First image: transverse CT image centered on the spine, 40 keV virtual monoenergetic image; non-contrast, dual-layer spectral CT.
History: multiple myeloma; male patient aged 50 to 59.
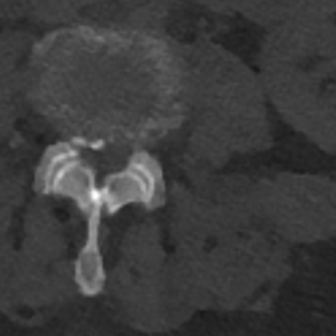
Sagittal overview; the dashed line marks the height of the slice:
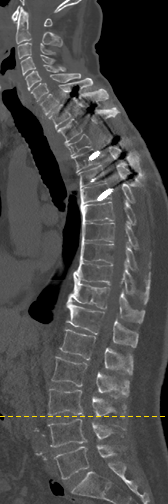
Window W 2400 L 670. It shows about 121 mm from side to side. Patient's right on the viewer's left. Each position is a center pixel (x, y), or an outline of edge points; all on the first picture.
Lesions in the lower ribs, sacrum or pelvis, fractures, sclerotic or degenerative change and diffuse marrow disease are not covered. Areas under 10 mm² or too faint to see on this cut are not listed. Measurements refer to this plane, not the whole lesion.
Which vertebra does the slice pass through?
Levels in the slice: L3 and L4.
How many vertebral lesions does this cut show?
No lytic lesion was outlined on this cut.